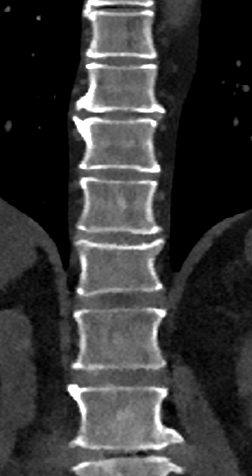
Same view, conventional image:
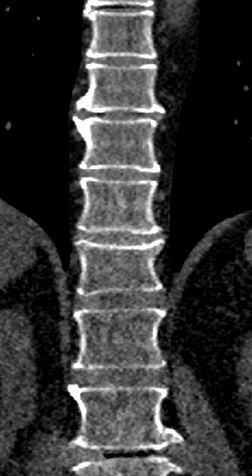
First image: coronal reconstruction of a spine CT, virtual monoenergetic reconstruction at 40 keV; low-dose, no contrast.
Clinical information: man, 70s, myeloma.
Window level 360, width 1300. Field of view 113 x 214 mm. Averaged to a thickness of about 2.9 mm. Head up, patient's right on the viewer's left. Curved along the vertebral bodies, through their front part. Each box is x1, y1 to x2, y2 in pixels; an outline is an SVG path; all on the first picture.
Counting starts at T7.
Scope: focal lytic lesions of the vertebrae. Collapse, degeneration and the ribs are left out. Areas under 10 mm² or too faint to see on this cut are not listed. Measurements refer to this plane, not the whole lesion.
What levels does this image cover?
Levels shown: T7 to L3.
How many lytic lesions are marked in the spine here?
One focal osteolytic lesion.
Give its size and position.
- Focal osteolytic lesion, 8 x 6 mm, at x1=125 y1=17 x2=141 y2=31.